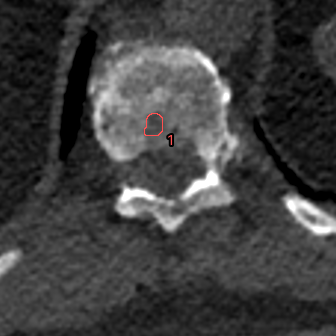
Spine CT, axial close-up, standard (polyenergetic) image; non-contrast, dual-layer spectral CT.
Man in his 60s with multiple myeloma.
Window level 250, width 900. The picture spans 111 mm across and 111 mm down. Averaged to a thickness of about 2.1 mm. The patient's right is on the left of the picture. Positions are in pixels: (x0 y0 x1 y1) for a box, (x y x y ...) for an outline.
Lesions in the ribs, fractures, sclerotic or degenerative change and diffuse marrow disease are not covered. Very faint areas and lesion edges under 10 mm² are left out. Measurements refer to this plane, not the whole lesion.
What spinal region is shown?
The slice lies in the thoracic spine.
The slice passes through T11.
T11 lies at (91 46 235 231).
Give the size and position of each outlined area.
1. Focal osteolytic lesion, 8 mm, at (145 114 161 134).